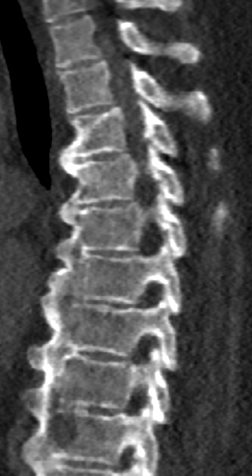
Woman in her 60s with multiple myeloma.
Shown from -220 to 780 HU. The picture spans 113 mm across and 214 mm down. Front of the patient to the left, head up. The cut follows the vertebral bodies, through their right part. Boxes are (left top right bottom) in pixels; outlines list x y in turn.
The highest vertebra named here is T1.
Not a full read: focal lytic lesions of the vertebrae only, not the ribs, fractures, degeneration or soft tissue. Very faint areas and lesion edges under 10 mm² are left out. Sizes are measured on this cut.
Sagittal CT reformat of the spine, standard (polyenergetic) image; low-dose technique without contrast.
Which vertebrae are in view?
Levels shown: T1 to T11.
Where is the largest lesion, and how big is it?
Osteolytic lesion, 1.6 x 1.3 cm, seen as 2 separate areas, of which the first was measured, (49 413 77 446) and (85 419 94 424).
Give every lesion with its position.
- Osteolytic lesion, 1.1 x 0.5 cm, at (60 293 74 315).
- Osteolytic lesion, 0.5 x 0.3 cm, at (70 323 80 331).
- Osteolytic lesion, 1.6 x 1.3 cm, seen as 2 separate areas, of which the first was measured, (49 413 77 446) and (85 419 94 424).